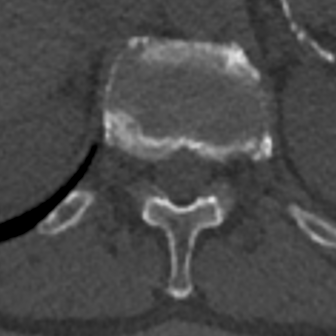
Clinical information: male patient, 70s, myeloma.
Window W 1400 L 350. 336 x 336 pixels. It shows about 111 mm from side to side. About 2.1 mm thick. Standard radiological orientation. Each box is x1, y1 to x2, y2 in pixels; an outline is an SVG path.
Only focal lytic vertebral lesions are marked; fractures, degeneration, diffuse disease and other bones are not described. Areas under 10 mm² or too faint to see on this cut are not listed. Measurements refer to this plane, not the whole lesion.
Axial CT slice, enlarged on the vertebra, standard (polyenergetic) image; unenhanced low-dose dual-energy scan.
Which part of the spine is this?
Region: thoracic and lumbar spine.
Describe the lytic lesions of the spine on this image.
No focal lytic lesion is marked on this image.